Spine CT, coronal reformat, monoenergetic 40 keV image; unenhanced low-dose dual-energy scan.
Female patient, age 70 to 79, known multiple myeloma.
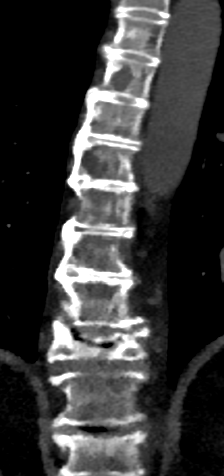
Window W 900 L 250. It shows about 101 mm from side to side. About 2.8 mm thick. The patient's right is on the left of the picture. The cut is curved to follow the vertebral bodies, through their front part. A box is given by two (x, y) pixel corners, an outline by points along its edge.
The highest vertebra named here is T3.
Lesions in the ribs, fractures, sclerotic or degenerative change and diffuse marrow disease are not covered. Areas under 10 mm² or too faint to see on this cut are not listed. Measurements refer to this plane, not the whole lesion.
Vertebrae in view: T3 to L1.
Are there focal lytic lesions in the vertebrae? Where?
Focal osteolytic lesion, 5 x 3 mm, at (148, 36)-(157, 43). 15 x 10 mm focal osteolytic lesion, at (105, 65)-(134, 90). 6 x 3 mm focal osteolytic lesion, at (139, 69)-(146, 81). 14 x 11 mm focal osteolytic lesion, at (81, 147)-(108, 178). 21 x 13 mm focal osteolytic lesion, outline (92, 190) (102, 193) (115, 193) (117, 197) (123, 197) (123, 199) (118, 199) (113, 205) (115, 207) (115, 214) (120, 217) (119, 219) (121, 220) (122, 225) (106, 222) (112, 205) (105, 199) (102, 201) (106, 203) (105, 204) (95, 205) (89, 195) (89, 192). 9 x 6 mm focal osteolytic lesion, at (98, 284)-(115, 298). Focal osteolytic lesion, 11 x 7 mm, at (106, 456)-(128, 471).
In all, seven focal osteolytic lesions on this image. Largest: 21 x 13 mm.